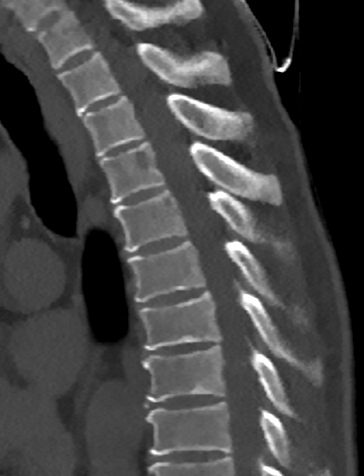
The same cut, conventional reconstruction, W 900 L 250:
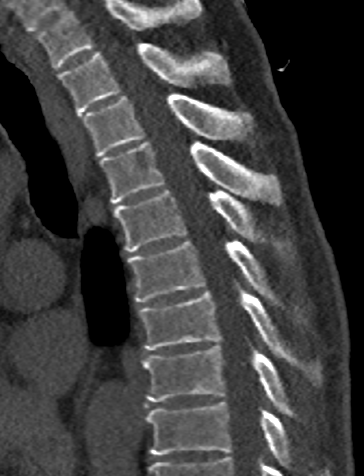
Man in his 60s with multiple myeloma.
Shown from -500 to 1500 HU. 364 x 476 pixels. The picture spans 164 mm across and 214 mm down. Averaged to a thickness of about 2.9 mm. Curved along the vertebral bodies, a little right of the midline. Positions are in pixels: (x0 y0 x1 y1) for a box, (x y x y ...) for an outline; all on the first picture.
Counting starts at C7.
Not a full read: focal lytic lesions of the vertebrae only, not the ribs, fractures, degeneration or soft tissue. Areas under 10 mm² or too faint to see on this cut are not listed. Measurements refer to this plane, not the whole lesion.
First image: sagittal reconstruction of a spine CT, virtual monoenergetic reconstruction at 40 keV; low-dose, no contrast.
Levels shown: C7 to T10.
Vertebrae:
C7: (8 0 60 30)
T1: (37 0 202 67)
T2: (58 44 229 114)
T3: (82 93 248 155)
T4: (100 142 281 204)
T5: (115 190 286 250)
T6: (128 241 299 315)
T7: (139 292 320 381)
T8: (143 345 290 413)
T9: (147 403 326 475)
T10: (149 457 281 475)
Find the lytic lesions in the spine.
9 by 6 mm lytic lesion, at (135 151 147 169).